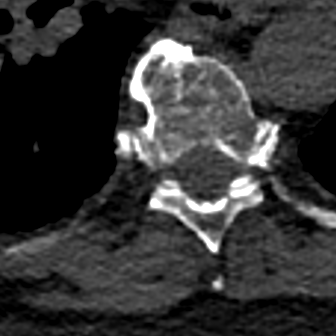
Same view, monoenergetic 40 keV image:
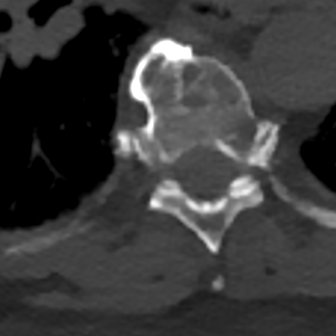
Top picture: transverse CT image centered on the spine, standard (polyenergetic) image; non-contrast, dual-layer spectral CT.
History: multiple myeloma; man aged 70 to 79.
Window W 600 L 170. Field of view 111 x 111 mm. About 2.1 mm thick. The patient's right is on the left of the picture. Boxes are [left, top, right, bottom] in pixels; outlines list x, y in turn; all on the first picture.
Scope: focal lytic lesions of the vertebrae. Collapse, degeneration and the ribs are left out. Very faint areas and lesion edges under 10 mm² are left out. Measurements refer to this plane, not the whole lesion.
Region: thoracic spine.
This is T7.
Lesions:
| Label | Size on this cut | Position |
|---|---|---|
| lytic lesion | 15 x 9 mm | outline [156, 59, 160, 60, 157, 71, 164, 77, 173, 78, 173, 96, 162, 103, 156, 103, 155, 100, 165, 90, 165, 87, 160, 82, 145, 84, 145, 72] |
| lytic lesion | 8 x 4 mm | [181, 95, 206, 106] |
| lytic lesion | 7 x 5 mm | seen as 2 separate areas, of which the first was measured, [183, 65, 200, 85] and [213, 74, 223, 88] |
| lytic lesion | 12 x 7 mm | [231, 117, 256, 150] |